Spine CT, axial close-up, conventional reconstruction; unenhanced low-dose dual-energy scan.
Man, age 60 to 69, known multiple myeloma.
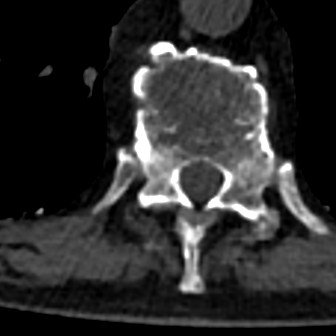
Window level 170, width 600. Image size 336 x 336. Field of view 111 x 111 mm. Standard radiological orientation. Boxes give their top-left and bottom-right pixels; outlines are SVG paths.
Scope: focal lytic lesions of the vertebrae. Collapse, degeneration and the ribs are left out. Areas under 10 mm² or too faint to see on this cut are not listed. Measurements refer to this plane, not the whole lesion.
Region: thoracic spine.
The slice cuts parts of T10 and T11.
T11 lies at x1=132 y1=42 x2=279 y2=236.
Recorded lesions:
42 x 32 mm osteolytic lesion, outline M186 57L209 63L214 72L224 69L236 75L252 91L255 110L240 112L234 121L251 125L244 137L251 153L224 164L221 151L213 156L192 153L189 137L187 149L178 143L153 147L150 138L173 134L176 126L148 122L158 108L151 99L148 108L144 106L146 83L165 60Z.
Total: one osteolytic lesion.